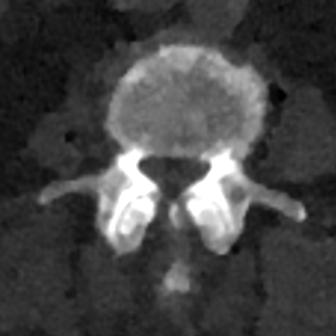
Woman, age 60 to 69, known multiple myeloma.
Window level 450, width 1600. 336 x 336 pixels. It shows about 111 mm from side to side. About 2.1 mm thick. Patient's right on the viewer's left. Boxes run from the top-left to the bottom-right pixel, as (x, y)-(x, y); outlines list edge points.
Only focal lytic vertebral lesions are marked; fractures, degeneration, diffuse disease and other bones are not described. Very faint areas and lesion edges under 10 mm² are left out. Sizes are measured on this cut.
Axial CT slice, enlarged on the vertebra, 40 keV virtual monoenergetic image; non-contrast, dual-layer spectral CT.
Lumbar spine.
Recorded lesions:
No lytic lesion is recorded on this cut.